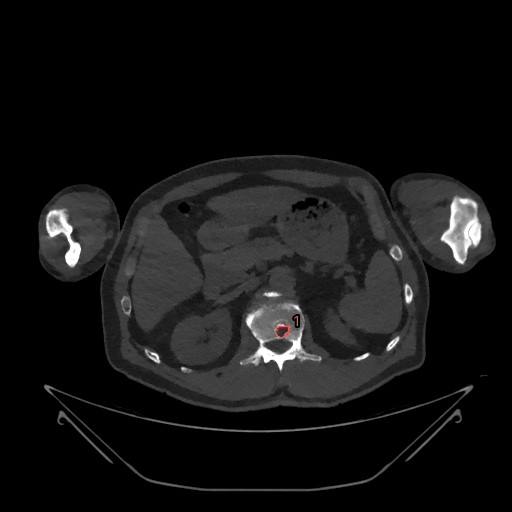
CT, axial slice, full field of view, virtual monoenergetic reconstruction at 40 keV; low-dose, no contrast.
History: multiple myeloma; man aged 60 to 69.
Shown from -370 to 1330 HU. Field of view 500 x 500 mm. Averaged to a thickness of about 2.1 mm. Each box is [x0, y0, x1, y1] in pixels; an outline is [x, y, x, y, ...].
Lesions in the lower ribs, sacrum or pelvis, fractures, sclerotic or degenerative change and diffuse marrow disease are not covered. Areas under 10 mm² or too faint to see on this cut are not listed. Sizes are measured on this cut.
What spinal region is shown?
Lumbar spine.
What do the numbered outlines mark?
1. 1.3 x 1.0 cm osteolytic lesion, at [276, 327, 287, 336].